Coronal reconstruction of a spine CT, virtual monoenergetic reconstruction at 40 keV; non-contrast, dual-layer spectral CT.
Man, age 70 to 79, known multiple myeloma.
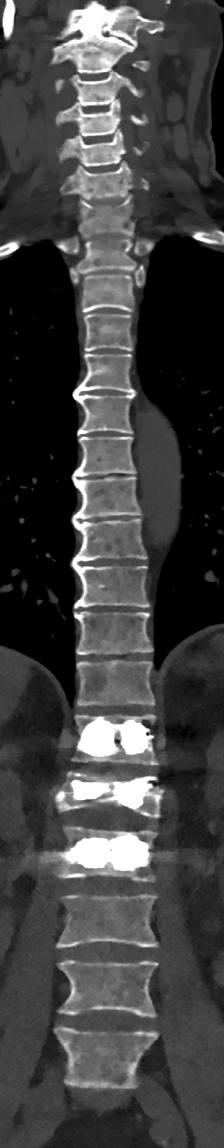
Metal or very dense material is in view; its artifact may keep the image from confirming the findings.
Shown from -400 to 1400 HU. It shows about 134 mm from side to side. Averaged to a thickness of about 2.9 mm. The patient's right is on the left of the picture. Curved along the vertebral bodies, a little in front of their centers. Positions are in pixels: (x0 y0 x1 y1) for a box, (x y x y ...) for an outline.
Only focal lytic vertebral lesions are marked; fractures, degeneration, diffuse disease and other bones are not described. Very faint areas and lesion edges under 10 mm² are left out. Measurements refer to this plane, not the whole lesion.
The image shows C1 to L5.
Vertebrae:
C1: (61 2 163 45); C2: (52 14 149 72); C3: (56 72 141 104); C4: (56 101 146 135); C5: (58 130 141 166); C6: (60 162 148 199); C7: (79 196 135 236); T1: (77 238 136 272); T2: (81 276 134 311); T3: (84 314 132 350); T4: (74 354 133 393); T5: (74 395 133 433); T6: (74 436 135 475); T7: (74 476 140 517); T8: (73 519 146 562); T9: (74 565 149 606); T10: (74 612 153 654); T11: (77 661 154 704); T12: (71 715 158 764); L1: (56 772 163 816); L2: (58 827 156 880); L3: (57 895 157 946); L4: (58 961 157 1016); L5: (55 1028 158 1087)
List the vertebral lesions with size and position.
0.6 x 0.4 cm focal lytic lesion, at (86 212 94 218).
0.5 x 0.3 cm focal lytic lesion, at (94 259 99 265).
0.5 x 0.4 cm focal lytic lesion, at (92 327 98 334).